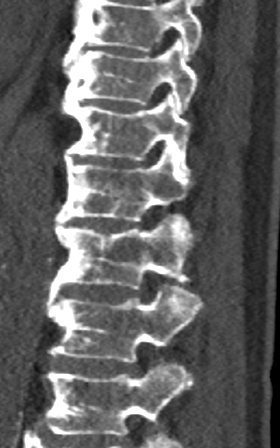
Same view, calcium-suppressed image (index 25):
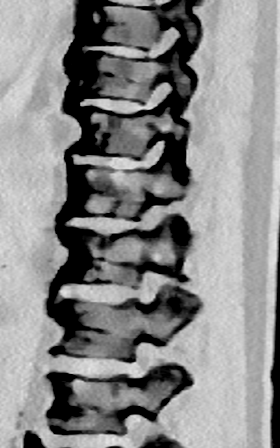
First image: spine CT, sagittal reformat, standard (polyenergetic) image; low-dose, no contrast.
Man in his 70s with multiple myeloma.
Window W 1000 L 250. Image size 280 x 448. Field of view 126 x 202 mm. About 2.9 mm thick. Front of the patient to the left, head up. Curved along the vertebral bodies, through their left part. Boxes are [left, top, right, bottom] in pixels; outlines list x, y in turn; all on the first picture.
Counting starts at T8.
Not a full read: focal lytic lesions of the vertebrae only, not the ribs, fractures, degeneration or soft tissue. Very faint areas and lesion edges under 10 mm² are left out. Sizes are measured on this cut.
Vertebrae in view: T8 to L3.
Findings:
[{"label": "focal lytic lesion", "size": "6 by 3 mm", "location": "[91, 114, 104, 121]"},
{"label": "focal lytic lesion", "size": "10 by 8 mm", "location": "[88, 195, 109, 212]"},
{"label": "focal lytic lesion", "size": "4 by 3 mm", "location": "[111, 172, 120, 179]"}]